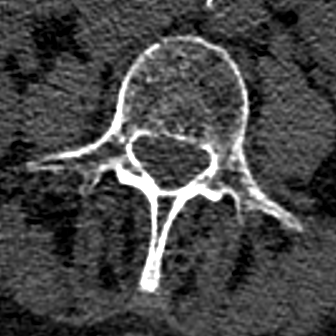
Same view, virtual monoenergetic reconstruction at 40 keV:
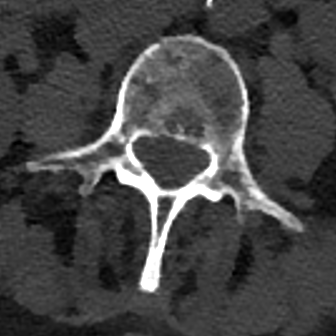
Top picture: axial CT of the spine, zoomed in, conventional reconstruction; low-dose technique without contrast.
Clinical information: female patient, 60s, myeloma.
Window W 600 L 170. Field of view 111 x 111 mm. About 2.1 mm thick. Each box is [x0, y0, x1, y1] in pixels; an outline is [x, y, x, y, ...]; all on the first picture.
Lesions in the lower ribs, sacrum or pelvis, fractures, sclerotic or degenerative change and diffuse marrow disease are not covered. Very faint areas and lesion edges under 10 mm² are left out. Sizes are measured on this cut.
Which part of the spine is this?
Lumbar spine.
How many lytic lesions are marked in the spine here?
Two focal lytic lesions.
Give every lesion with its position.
- 14 x 9 mm focal lytic lesion, at [164, 107, 203, 136].
- 5 x 4 mm focal lytic lesion, at [167, 53, 181, 66].